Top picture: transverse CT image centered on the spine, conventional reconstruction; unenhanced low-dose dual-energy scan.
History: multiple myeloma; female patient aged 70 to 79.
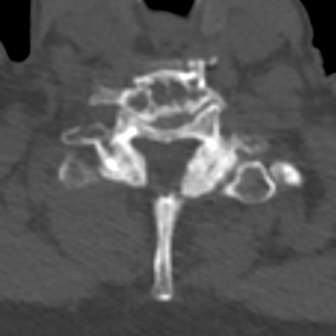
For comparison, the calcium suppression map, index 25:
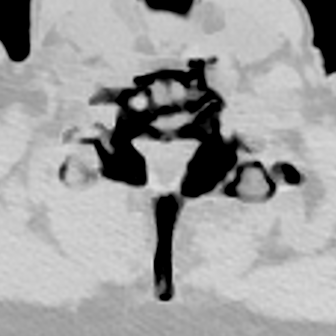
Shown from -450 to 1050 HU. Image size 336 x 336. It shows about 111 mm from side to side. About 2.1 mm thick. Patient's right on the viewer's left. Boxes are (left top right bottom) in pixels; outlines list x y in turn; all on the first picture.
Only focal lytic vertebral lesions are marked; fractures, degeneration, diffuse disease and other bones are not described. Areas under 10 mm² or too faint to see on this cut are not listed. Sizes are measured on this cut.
Cervical and thoracic spine.
The slice cuts parts of C6, C7 and T1.
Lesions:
Osteolytic lesion, 1.2 x 0.8 cm, seen as 2 separate areas, of which the first was measured, outline (155 82 161 82 166 87 173 82 178 82 185 88 186 93 182 98 173 99 165 105 157 104 151 88) and (131 94 147 109).
In all, one osteolytic lesion on this image.